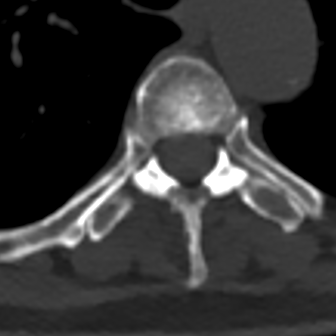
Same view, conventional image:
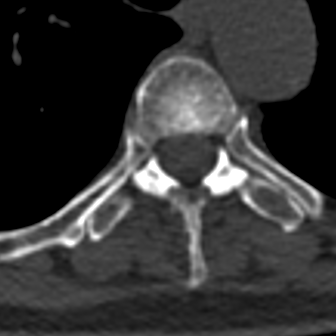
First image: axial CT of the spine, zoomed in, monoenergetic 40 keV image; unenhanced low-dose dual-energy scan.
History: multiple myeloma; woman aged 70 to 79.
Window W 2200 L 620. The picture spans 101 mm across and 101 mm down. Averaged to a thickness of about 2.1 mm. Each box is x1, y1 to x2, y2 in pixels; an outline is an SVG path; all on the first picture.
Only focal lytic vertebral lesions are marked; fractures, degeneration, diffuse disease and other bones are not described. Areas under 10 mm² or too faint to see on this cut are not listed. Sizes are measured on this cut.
The slice lies in the thoracic spine.
The slice cuts parts of T4 and T5.
Findings:
No focal lytic lesion is marked on this image.